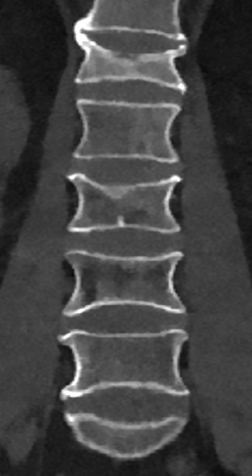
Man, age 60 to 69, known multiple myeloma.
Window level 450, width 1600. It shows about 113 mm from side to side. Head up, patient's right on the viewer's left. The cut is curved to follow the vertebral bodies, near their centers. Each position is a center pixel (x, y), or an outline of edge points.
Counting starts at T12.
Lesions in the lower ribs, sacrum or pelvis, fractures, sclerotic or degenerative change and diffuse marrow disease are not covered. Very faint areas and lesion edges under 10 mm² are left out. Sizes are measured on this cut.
Coronal reconstruction of a spine CT, virtual monoenergetic reconstruction at 40 keV; non-contrast, dual-layer spectral CT.
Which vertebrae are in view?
Vertebrae in view: T12 to L5.
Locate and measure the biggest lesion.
15 x 8 mm focal lytic lesion, at center (89, 285).
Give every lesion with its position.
7 x 4 mm focal lytic lesion, at center (94, 120).
5 x 3 mm focal lytic lesion, at center (95, 196).
11 x 7 mm focal lytic lesion, at center (136, 215).
15 x 8 mm focal lytic lesion, at center (89, 285).
10 x 4 mm focal lytic lesion, at center (153, 275).